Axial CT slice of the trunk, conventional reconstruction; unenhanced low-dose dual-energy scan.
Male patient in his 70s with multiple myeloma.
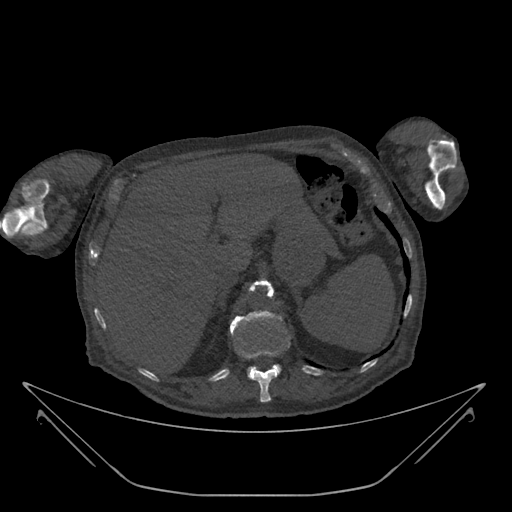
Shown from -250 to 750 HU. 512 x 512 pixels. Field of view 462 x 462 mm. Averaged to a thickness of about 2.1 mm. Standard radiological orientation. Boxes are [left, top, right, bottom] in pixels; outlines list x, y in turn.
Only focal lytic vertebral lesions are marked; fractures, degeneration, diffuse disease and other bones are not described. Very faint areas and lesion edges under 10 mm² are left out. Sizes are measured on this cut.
The slice lies in the thoracic and lumbar spine.
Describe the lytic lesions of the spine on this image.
No lytic lesion was outlined on this cut.